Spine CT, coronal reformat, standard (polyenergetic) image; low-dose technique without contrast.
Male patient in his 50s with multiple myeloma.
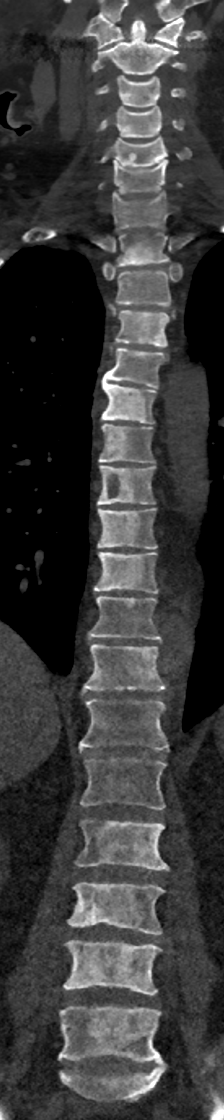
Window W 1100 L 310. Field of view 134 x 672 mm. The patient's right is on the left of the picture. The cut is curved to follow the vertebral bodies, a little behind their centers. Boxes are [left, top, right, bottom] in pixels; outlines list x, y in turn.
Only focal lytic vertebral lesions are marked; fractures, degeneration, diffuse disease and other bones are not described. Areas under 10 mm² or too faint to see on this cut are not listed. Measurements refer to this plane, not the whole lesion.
The image shows C1 to L5.
Spine lesions on this image:
- 6 by 5 mm focal osteolytic lesion, at [122, 173, 129, 181].
- 8 by 7 mm focal osteolytic lesion, at [123, 233, 134, 245].
- 9 by 5 mm focal osteolytic lesion, at [148, 230, 162, 239].
- 15 by 8 mm focal osteolytic lesion, at [108, 474, 120, 497].
- 5 by 3 mm focal osteolytic lesion, at [88, 738, 95, 742].
- 4 by 3 mm focal osteolytic lesion, at [90, 837, 95, 843].